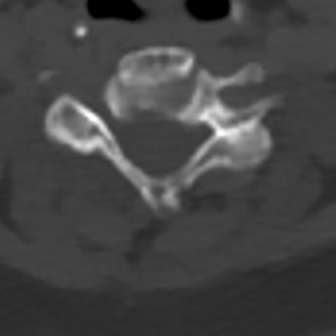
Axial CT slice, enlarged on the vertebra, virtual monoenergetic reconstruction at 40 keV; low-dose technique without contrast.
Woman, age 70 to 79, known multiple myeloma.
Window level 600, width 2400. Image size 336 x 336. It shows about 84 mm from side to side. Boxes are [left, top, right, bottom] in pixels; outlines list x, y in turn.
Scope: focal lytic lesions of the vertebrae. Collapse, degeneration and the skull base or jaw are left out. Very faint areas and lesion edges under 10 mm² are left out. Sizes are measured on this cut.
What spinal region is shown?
Cervical spine.
Levels in the slice: C4 and C5.
The vertebra's cross-section is at [46, 66, 275, 212].
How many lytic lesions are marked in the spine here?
No lytic lesion is recorded on this cut.